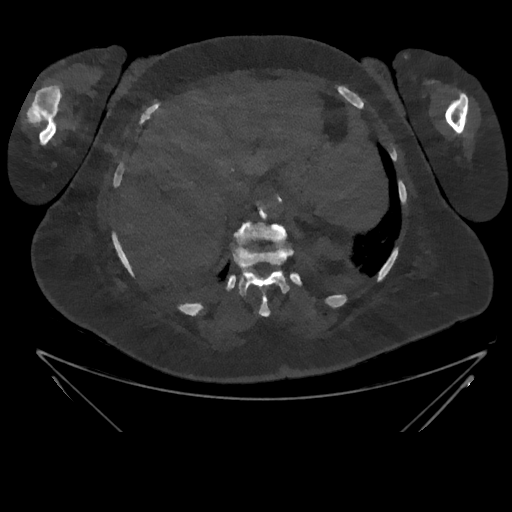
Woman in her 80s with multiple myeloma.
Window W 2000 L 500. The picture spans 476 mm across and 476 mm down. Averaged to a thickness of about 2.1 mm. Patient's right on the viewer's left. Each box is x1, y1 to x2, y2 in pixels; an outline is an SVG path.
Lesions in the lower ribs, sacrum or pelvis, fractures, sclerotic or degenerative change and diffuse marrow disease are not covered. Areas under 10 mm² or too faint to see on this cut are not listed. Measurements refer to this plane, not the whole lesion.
CT, axial slice, full field of view, monoenergetic 40 keV image; unenhanced low-dose dual-energy scan.
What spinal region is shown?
Region: thoracic and lumbar spine.
Levels in the slice: T11, T12 and L1.
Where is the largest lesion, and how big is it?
No lytic lesion was outlined on this cut.